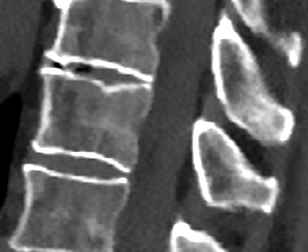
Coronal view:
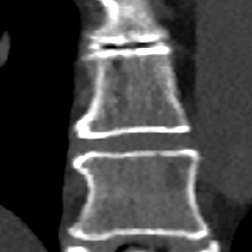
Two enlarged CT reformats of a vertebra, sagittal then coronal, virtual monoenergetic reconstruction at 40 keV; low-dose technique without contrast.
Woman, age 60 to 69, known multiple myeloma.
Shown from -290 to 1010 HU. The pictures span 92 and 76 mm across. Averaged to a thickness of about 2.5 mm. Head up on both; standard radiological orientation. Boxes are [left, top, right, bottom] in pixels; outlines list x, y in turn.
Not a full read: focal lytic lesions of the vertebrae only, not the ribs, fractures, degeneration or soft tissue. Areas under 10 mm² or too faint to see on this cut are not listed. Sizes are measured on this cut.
Thoracic spine.
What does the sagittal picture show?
- Osteolytic lesion, 1.3 x 0.7 cm, at [55, 89, 78, 131].
- Osteolytic lesion, 1.0 x 0.4 cm, at [33, 183, 57, 211].
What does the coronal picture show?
- Osteolytic lesion, 1.1 x 0.3 cm, at [114, 75, 125, 111].
- Osteolytic lesion, 0.9 x 0.5 cm, at [163, 162, 179, 191].
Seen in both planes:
Sagittal [55, 89, 78, 131] matches coronal [114, 75, 125, 111]; AP 7 mm, transverse 3 mm, craniocaudal 13 mm.